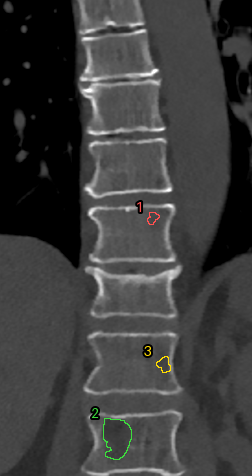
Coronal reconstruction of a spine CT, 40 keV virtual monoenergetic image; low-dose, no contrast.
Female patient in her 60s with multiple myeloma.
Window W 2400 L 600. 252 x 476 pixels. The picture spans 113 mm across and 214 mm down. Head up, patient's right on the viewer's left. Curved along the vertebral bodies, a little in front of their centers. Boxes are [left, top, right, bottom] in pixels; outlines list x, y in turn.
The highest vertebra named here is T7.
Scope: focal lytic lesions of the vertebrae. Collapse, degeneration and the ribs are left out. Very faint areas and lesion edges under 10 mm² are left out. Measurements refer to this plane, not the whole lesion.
Levels shown: T7 to L2.
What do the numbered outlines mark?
1. 5 x 4 mm focal osteolytic lesion, at [148, 213, 158, 223].
2. 19 x 12 mm focal osteolytic lesion, outline [105, 419, 123, 421, 130, 430, 130, 438, 126, 449, 118, 458, 106, 455, 106, 453, 112, 449, 107, 445, 108, 441, 104, 438].
3. 7 x 5 mm focal osteolytic lesion, at [157, 357, 169, 371].